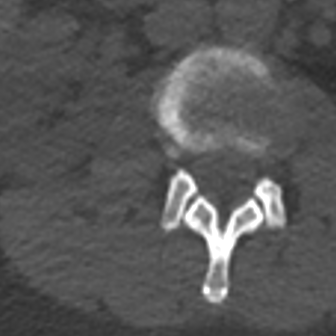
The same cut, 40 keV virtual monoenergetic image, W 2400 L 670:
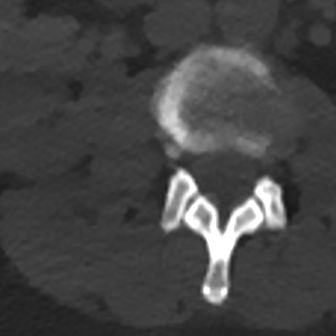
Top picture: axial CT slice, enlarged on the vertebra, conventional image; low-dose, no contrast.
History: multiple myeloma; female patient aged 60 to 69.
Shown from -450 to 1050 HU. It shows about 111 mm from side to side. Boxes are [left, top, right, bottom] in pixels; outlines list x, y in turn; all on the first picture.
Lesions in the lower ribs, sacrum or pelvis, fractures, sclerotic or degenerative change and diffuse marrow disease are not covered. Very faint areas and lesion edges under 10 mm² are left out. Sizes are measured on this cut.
Region: lumbar spine.
The slice cuts parts of L2 and L3.
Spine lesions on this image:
No focal lytic lesion is marked on this image.